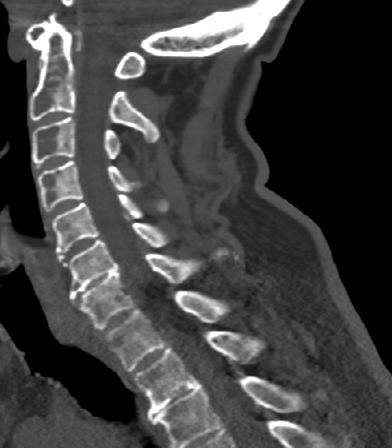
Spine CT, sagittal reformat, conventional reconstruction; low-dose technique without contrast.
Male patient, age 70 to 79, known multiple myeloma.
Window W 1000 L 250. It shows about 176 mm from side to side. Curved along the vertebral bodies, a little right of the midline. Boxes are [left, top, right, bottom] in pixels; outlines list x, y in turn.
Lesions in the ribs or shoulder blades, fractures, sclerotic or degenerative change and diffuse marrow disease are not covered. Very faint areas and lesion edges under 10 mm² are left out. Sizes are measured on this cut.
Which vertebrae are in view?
The image shows C1 to T4.
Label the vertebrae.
C1: [26, 15, 145, 78]
C2: [29, 22, 158, 142]
C3: [31, 117, 119, 163]
C4: [37, 162, 134, 210]
C5: [52, 195, 166, 259]
C6: [64, 223, 164, 299]
C7: [79, 249, 227, 328]
T1: [107, 290, 225, 370]
T2: [135, 331, 260, 417]
T3: [151, 377, 304, 447]
T4: [200, 421, 351, 447]
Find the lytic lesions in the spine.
16 x 8 mm osteolytic lesion, in 2 parts (size of the first), outline [46, 82, 55, 83, 55, 85, 47, 89, 51, 103, 45, 110, 35, 113, 35, 99] and [48, 58, 67, 75].
16 x 10 mm osteolytic lesion, at [37, 127, 58, 157].
6 x 5 mm osteolytic lesion, in 2 parts (size of the first), [43, 175, 54, 187] and [46, 191, 56, 203].
8 x 5 mm osteolytic lesion, at [107, 336, 123, 347].
7 x 5 mm osteolytic lesion, at [147, 370, 158, 383].
5 x 4 mm osteolytic lesion, at [172, 429, 181, 438].